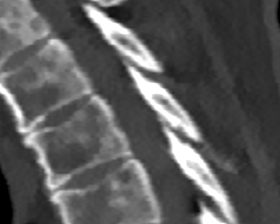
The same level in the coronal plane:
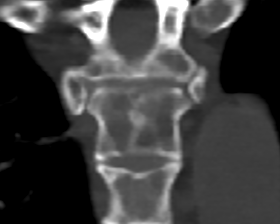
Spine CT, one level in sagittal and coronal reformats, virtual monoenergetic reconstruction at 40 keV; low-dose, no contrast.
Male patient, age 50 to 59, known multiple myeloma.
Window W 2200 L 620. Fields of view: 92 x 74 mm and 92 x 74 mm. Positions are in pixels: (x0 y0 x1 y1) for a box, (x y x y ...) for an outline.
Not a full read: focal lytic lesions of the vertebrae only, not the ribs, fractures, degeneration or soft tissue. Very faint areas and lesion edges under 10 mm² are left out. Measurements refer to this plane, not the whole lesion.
Thoracic spine.
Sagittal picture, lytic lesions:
- Focal lytic lesion, 18 mm, outline (46 83 55 83 63 87 64 91 45 111 39 111 30 121 26 122 25 113 10 88 14 86 41 88).
- Focal lytic lesion, 18 mm, outline (92 136 98 138 100 146 98 151 88 154 85 163 66 173 57 173 53 170 48 158 50 144 54 143 57 148 63 148 69 143 82 145 87 138).
- Focal lytic lesion, partly visible, seen as 2 separate areas, outline (101 183 105 183 105 187 110 190 106 199 111 211 121 216 114 223 106 218 102 219 101 223 76 223 76 218 82 214 82 211 71 203 74 197 83 197 87 192 96 190) and (119 172 130 184).
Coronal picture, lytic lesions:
Focal lytic lesion, 10 mm, outline (164 51 172 55 180 55 187 63 187 69 172 70 169 65 164 64 159 58 160 53).
Focal lytic lesion, 19 mm, seen as 2 separate areas, of which the first was measured, outline (166 99 169 99 172 104 170 108 170 119 173 123 173 133 170 137 172 144 167 145 161 140 156 140 144 147 137 145 136 140 142 132 154 126 150 121 156 118 155 113) and outline (119 97 134 100 134 103 128 106 126 113 129 133 126 144 120 150 107 130 110 120 106 112 113 105 112 99).
Focal lytic lesion, 17 mm, outline (158 171 164 176 161 180 161 195 154 202 155 211 150 216 139 217 135 214 140 211 137 207 126 205 127 197 119 192 116 181 125 175 128 175 131 180 146 180).
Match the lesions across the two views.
Sagittal (10 83 64 122) matches coronal (159 51 187 70); AP 18 mm, transverse 9 mm, craniocaudal 13 mm.